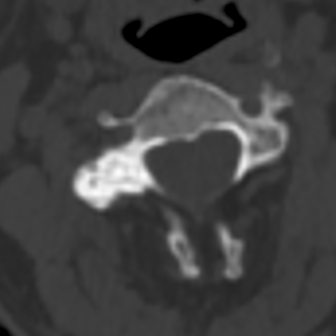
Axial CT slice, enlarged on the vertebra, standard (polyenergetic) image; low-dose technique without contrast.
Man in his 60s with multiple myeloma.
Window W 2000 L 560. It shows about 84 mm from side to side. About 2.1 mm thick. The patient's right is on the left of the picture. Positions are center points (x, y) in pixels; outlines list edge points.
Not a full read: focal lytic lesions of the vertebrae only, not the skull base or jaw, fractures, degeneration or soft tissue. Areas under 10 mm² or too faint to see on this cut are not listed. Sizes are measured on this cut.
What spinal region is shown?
Cervical spine.
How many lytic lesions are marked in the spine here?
No lytic lesion was outlined on this cut.